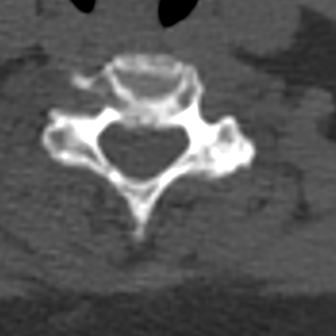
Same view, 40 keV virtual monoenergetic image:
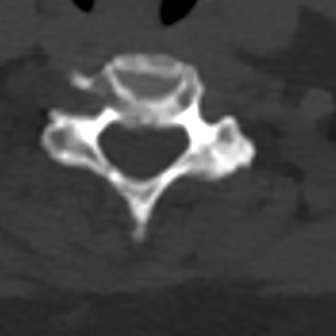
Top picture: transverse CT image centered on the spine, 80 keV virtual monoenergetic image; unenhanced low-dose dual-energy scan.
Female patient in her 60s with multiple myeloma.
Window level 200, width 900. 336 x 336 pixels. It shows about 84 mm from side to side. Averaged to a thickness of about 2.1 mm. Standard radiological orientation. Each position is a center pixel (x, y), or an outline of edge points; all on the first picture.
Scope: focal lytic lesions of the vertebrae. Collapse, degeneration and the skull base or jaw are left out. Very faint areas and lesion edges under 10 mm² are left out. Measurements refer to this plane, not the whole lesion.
The slice lies in the cervical spine.
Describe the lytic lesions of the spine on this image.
No lytic lesion is recorded on this cut.